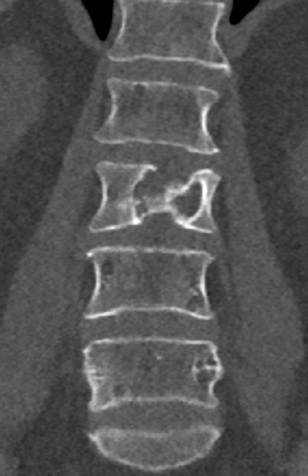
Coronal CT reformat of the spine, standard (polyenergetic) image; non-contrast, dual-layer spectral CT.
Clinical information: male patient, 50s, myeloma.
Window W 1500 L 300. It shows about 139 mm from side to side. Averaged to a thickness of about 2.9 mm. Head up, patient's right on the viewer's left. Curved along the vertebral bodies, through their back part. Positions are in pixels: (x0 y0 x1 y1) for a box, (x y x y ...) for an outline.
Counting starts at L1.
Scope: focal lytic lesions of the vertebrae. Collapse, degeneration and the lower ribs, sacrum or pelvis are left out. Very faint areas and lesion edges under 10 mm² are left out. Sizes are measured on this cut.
Vertebrae in view: L1 to L5.
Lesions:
Focal osteolytic lesion, 11 by 5 mm, at (181 20 204 31). 16 by 7 mm focal osteolytic lesion, at (118 96 152 111). 5 by 4 mm focal osteolytic lesion, at (135 85 145 93). Focal osteolytic lesion, 6 by 4 mm, at (107 189 117 198). 15 by 10 mm focal osteolytic lesion, seen as 4 separate areas, of which the first was measured, (133 172 164 197), (176 185 199 215), (145 213 173 222) and (137 204 147 213). 7 by 6 mm focal osteolytic lesion, at (101 260 113 274). 10 by 7 mm focal osteolytic lesion, at (187 293 204 309). Focal osteolytic lesion, 5 by 4 mm, at (114 386 122 395).
Total: eight focal osteolytic lesions.